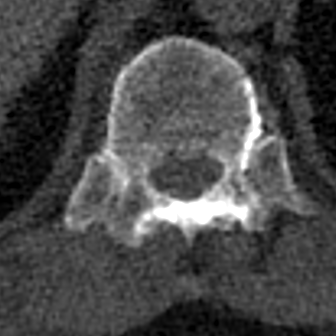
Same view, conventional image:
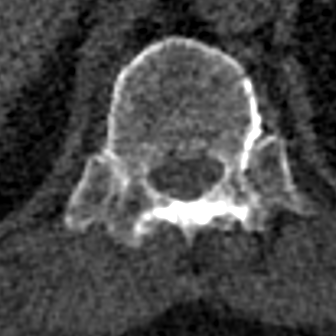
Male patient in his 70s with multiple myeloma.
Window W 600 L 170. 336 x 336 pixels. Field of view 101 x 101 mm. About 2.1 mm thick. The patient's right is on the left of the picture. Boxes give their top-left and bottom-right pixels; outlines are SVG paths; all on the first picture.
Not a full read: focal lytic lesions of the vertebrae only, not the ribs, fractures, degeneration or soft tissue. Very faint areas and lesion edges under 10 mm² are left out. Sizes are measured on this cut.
First image: axial CT slice, enlarged on the vertebra, monoenergetic 80 keV image; unenhanced low-dose dual-energy scan.
Thoracic spine.
Level: T12.
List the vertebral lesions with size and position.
[{"label": "focal osteolytic lesion", "size": "9 x 5 mm", "location": "x1=124 y1=189 x2=139 y2=216"},
{"label": "focal osteolytic lesion", "size": "6 x 3 mm", "location": "x1=232 y1=180 x2=243 y2=197"}]